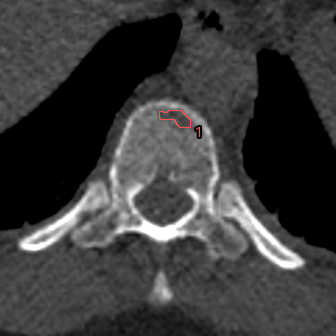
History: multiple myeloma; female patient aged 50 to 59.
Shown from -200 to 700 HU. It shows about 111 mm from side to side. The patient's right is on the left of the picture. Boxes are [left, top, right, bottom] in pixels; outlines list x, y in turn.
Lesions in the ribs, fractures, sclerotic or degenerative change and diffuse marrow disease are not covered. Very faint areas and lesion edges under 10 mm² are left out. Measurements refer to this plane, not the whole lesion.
Axial CT of the spine, zoomed in, conventional reconstruction; low-dose technique without contrast.
Region: thoracic spine.
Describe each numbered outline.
1. 11 mm osteolytic lesion, at [160, 111, 189, 126].